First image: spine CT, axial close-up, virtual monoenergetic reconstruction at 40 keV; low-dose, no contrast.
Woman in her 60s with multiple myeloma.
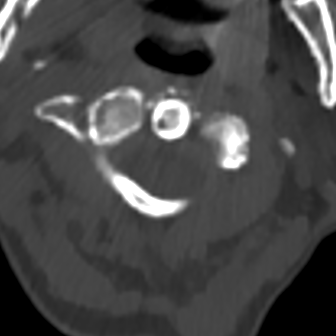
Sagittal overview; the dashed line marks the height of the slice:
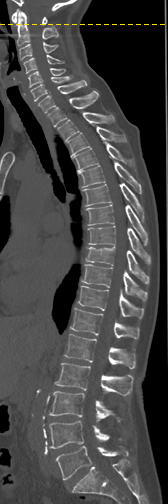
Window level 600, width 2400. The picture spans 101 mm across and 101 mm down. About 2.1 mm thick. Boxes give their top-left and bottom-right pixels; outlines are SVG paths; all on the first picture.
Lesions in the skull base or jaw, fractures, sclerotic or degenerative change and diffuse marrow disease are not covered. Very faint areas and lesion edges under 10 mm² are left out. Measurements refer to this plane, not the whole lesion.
The slice cuts parts of C1 and C2.
The vertebra's cross-section is at x1=34 y1=86 x2=294 y2=215.
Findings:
No lytic lesion was outlined on this cut.